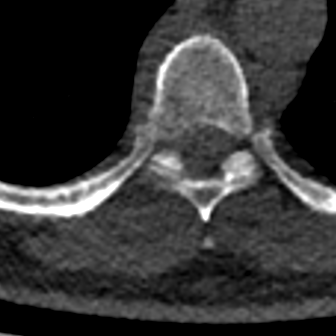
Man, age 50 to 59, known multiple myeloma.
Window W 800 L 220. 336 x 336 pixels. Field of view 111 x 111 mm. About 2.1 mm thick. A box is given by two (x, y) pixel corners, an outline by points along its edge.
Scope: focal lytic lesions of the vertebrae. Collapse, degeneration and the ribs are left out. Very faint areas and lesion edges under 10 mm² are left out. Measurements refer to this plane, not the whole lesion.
Spine CT, axial close-up, conventional image; non-contrast, dual-layer spectral CT.
Region: thoracic spine.
Levels in the slice: T6 and T7.
Vertebra: (148, 36)-(258, 219).
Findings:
No focal lytic lesion is marked on this image.